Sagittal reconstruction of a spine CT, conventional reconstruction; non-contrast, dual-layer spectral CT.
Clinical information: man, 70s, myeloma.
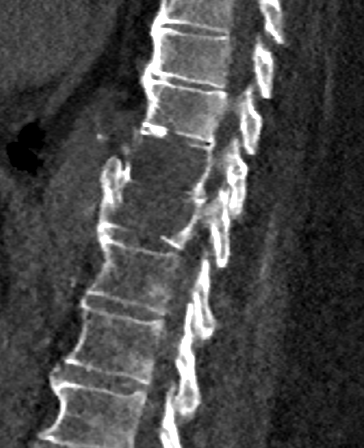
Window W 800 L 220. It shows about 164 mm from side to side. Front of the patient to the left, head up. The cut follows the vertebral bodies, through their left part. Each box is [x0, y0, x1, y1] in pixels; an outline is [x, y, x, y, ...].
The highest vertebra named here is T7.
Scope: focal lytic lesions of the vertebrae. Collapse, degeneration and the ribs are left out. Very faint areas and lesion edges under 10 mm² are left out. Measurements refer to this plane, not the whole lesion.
Vertebrae in view: T7 to L2.
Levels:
T7: [154, 0, 283, 41]
T8: [145, 28, 272, 97]
T9: [142, 76, 261, 153]
T10: [115, 137, 248, 235]
T11: [97, 159, 229, 267]
T12: [87, 229, 216, 338]
L1: [65, 300, 200, 417]
L2: [41, 380, 181, 447]
Findings:
Lytic lesion, 44 x 32 mm, outline [152, 139, 183, 143, 205, 152, 198, 177, 181, 179, 189, 186, 181, 198, 185, 214, 172, 222, 171, 235, 152, 233, 147, 228, 147, 216, 138, 213, 131, 201, 123, 201, 123, 190, 136, 181, 132, 161, 140, 157, 143, 143]. 6 x 3 mm lytic lesion, at [134, 284, 145, 290].
Total: two lytic lesions. The largest measures 44 x 32 mm.